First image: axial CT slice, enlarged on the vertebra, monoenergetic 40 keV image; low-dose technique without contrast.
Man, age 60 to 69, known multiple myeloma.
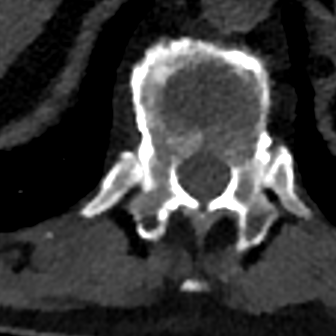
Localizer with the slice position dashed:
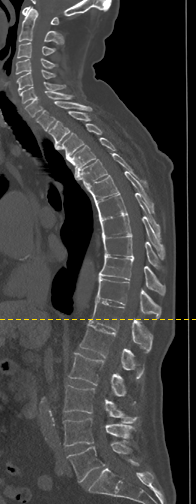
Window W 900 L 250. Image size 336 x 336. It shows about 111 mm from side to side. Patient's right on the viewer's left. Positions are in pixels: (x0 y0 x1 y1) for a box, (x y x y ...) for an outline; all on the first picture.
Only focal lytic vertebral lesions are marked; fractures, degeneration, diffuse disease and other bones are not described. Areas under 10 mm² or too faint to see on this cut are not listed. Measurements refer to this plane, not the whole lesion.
This is T12.
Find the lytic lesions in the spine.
- 38 by 27 mm focal lytic lesion, outline (211 61 226 65 229 77 233 72 241 76 242 85 258 94 259 121 250 134 251 154 244 159 243 150 249 146 247 126 244 135 241 129 235 131 232 142 223 148 220 138 217 147 205 141 205 126 202 132 190 120 187 123 184 107 174 115 173 129 166 126 167 116 160 114 166 79 177 77 193 64 202 68).